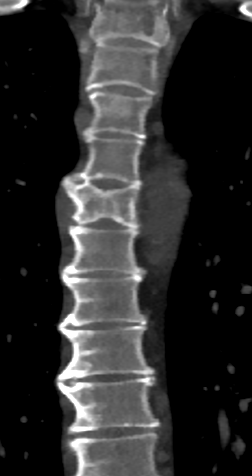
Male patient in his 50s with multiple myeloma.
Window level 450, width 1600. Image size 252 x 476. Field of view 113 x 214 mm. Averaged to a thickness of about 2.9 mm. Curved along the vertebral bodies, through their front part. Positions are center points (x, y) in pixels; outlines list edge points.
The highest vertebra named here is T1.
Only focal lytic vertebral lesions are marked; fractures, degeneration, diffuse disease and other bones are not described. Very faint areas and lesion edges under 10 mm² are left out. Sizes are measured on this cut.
Coronal reconstruction of a spine CT, 40 keV virtual monoenergetic image; non-contrast, dual-layer spectral CT.
Levels shown: T1 to T10.
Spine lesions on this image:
- Focal osteolytic lesion, 7 x 6 mm, at center (92, 208).